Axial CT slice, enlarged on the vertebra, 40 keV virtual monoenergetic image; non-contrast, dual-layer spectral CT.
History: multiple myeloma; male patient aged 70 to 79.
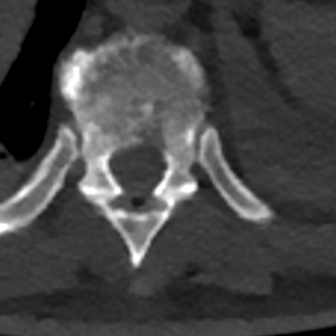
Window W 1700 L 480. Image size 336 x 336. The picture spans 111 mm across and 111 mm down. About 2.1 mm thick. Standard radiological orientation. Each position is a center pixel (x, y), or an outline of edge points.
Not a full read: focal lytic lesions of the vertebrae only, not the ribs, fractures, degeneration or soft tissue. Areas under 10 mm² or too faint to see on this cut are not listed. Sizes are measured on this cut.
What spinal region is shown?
The slice lies in the thoracic spine.
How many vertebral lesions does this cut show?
Two osteolytic lesions.
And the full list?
0.7 x 0.5 cm osteolytic lesion, at center (144, 53).
0.9 x 0.5 cm osteolytic lesion, at center (151, 139).